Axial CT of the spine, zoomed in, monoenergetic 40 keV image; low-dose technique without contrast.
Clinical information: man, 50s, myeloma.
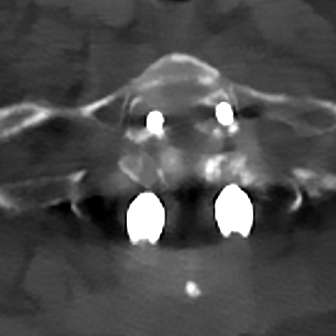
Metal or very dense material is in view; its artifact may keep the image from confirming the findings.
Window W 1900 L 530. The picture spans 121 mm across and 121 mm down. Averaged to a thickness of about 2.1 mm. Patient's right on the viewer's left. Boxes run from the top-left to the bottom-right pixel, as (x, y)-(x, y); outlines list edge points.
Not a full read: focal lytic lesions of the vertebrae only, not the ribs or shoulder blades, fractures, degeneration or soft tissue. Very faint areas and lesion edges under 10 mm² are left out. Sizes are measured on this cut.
Region: cervical and thoracic spine.
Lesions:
No focal lytic lesion is marked on this image.